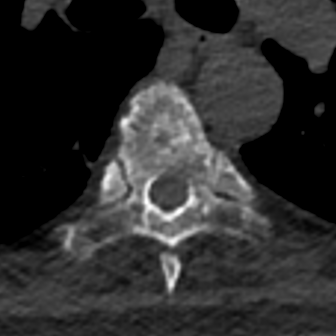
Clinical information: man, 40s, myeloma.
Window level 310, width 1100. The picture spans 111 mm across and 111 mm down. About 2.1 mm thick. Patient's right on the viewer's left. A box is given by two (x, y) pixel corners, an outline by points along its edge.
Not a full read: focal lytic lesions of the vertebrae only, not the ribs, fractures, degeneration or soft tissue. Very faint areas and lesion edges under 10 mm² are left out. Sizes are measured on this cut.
Spine CT, axial close-up, conventional image; unenhanced low-dose dual-energy scan.
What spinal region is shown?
Region: thoracic spine.
The vertebra's cross-section is at (65, 86)-(268, 256).
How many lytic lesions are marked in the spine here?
One focal osteolytic lesion.
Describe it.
- 13 mm focal osteolytic lesion, at (164, 160)-(200, 177).